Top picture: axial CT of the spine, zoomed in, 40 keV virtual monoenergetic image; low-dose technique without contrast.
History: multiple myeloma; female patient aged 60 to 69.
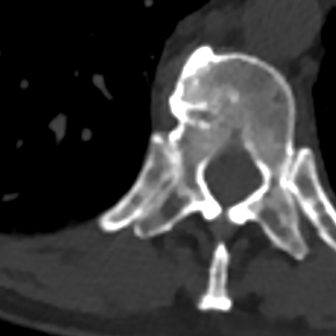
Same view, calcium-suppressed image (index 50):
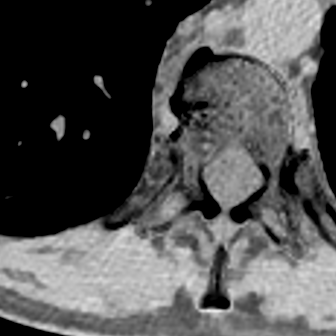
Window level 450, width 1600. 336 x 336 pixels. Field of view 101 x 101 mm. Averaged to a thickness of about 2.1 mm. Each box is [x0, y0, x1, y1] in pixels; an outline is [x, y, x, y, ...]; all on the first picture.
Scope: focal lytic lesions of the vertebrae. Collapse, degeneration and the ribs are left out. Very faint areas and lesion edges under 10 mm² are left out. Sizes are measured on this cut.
Region: thoracic spine.
Recorded lesions:
Lytic lesion, 6 mm, at [263, 210, 276, 226].
In all, one lytic lesion on this image.